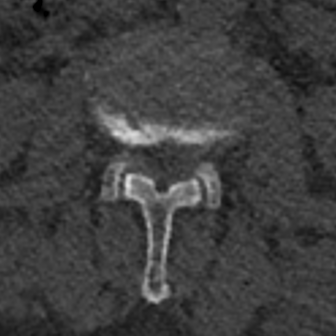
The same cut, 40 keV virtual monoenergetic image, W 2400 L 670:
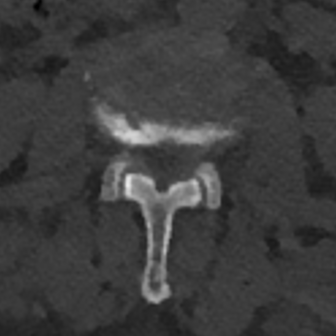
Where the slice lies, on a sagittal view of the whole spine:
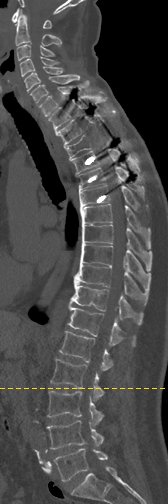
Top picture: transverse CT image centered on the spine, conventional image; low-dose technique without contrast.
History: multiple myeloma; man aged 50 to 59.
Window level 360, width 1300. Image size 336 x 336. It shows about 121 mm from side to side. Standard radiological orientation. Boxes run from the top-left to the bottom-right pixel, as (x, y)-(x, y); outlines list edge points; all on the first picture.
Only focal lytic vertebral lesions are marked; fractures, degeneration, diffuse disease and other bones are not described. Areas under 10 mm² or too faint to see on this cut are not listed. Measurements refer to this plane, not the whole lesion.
The slice cuts parts of L2 and L3.
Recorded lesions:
No lytic lesion is recorded on this cut.